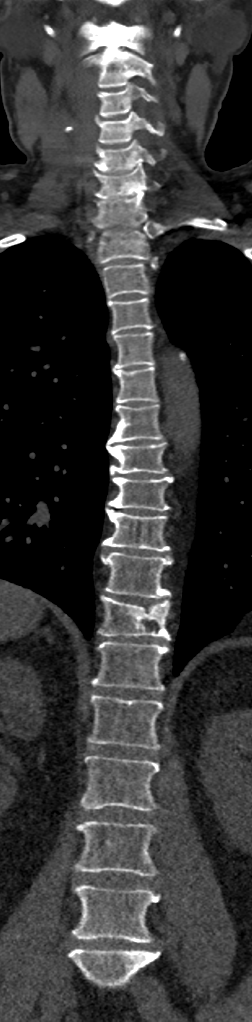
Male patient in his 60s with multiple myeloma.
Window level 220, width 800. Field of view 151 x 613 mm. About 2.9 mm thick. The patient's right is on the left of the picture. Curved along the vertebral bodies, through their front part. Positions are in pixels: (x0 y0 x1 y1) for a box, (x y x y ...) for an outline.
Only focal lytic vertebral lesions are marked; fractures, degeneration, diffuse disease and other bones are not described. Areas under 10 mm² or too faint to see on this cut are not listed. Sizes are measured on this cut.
Coronal reconstruction of a spine CT, standard (polyenergetic) image; unenhanced low-dose dual-energy scan.
The image shows C1 to L5.
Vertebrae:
C1: (83 22 144 49); C2: (98 46 151 87); C3: (98 84 155 116); C4: (95 112 164 143); C5: (95 140 165 170); C6: (94 166 159 198); C7: (93 191 147 227); T1: (97 230 149 262); T2: (101 264 150 297); T3: (108 298 152 332); T4: (113 333 154 367); T5: (115 368 157 402); T6: (108 406 162 443); T7: (108 443 165 473); T8: (109 477 172 510); T9: (103 510 168 550); T10: (101 553 170 597); T11: (98 597 169 639); T12: (92 643 167 690); L1: (88 695 162 749); L2: (80 756 159 810); L3: (74 822 156 875); L4: (72 885 159 942); L5: (69 950 159 986)
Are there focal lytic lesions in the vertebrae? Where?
| Label | Size on this cut | Position |
|---|---|---|
| osteolytic lesion | 5 x 3 mm | (124 347 128 355) |
| osteolytic lesion | 13 x 4 mm | (135 521 141 542) |
| osteolytic lesion | 11 x 6 mm, about 0 HU inside | (142 620 158 630) |